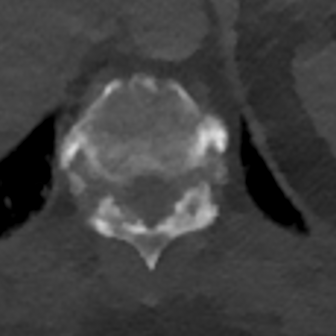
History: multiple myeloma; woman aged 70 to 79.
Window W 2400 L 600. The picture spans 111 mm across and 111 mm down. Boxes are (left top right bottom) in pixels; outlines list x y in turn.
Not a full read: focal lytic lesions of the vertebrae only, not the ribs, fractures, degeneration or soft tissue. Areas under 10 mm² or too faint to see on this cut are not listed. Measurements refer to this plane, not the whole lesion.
Axial CT of the spine, zoomed in, virtual monoenergetic reconstruction at 40 keV; non-contrast, dual-layer spectral CT.
The slice lies in the thoracic spine.
Levels in the slice: T10 and T11.
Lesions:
No lytic lesion is recorded on this cut.